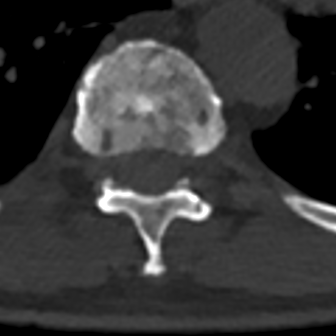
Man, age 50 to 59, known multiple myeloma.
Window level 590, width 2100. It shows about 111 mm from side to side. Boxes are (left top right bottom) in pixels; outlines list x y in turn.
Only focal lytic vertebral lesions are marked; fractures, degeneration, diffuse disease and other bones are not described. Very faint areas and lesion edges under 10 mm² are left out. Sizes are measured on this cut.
Spine CT, axial close-up, virtual monoenergetic reconstruction at 40 keV; low-dose, no contrast.
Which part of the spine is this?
The slice lies in the thoracic spine.
Vertebra: (74 39 224 273).
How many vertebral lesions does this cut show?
Three osteolytic lesions.
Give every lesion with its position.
- 7 x 3 mm osteolytic lesion, at (102 128 112 150).
- 6 x 5 mm osteolytic lesion, at (161 100 176 119).
- 5 x 3 mm osteolytic lesion, at (197 109 207 124).